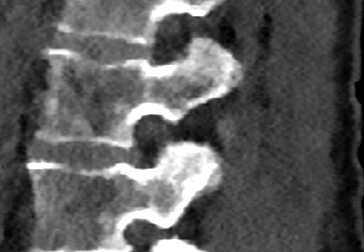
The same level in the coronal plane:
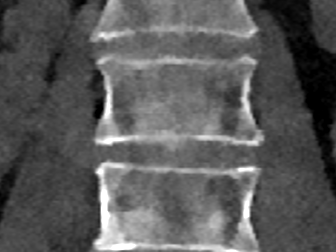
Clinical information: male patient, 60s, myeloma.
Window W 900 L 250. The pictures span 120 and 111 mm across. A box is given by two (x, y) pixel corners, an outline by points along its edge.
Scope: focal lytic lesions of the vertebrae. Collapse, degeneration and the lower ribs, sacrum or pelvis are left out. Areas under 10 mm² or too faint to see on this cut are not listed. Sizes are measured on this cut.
Two enlarged CT reformats of a vertebra, sagittal then coronal, monoenergetic 40 keV image; low-dose technique without contrast.
Lumbar spine.
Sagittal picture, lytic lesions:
Lytic lesion, 26 x 18 mm, outline (68, 65) (74, 68) (72, 75) (81, 81) (81, 88) (84, 92) (90, 92) (94, 88) (92, 84) (86, 82) (89, 77) (94, 78) (105, 90) (131, 92) (108, 93) (103, 97) (103, 103) (112, 105) (116, 114) (113, 119) (106, 122) (108, 126) (106, 133) (94, 134) (89, 120) (81, 113) (83, 109) (79, 106) (75, 108) (69, 106) (68, 104) (72, 103) (89, 109) (93, 102) (90, 97) (74, 96) (75, 92) (62, 76) (63, 69).
Lytic lesion, 26 x 16 mm, outline (92, 184) (110, 185) (119, 193) (115, 197) (117, 200) (127, 201) (130, 205) (139, 207) (134, 211) (118, 212) (116, 215) (106, 209) (94, 219) (100, 227) (97, 233) (93, 233) (87, 224) (84, 229) (80, 224) (89, 222) (89, 219) (81, 213) (86, 209) (85, 203) (81, 203) (77, 208) (78, 211) (74, 213) (59, 211) (67, 205) (76, 203) (74, 200) (82, 192) (78, 186).
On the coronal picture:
Lytic lesion, 15 x 7 mm, at (113, 92)-(135, 134).
Lytic lesion, 20 x 12 mm, outline (229, 78) (232, 78) (234, 83) (239, 83) (240, 87) (238, 97) (240, 108) (236, 112) (235, 136) (216, 132) (223, 126) (221, 115) (225, 111) (222, 106) (226, 101) (222, 96) (208, 96) (205, 92) (207, 85) (214, 79) (215, 89) (226, 89) (229, 85) (227, 82).
Lytic lesion, 17 x 7 mm, at (218, 183)-(240, 233).
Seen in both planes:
Sagittal (62, 65)-(131, 135) matches coronal (205, 78)-(240, 136); AP 23 mm, transverse 12 mm, craniocaudal 23 mm.
The lesion at (59, 184)-(139, 233) (sagittal) is the one at (218, 183)-(240, 233) (coronal): 27 mm front to back, 7 mm side to side, 17 mm tall.